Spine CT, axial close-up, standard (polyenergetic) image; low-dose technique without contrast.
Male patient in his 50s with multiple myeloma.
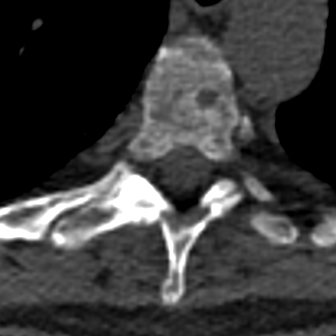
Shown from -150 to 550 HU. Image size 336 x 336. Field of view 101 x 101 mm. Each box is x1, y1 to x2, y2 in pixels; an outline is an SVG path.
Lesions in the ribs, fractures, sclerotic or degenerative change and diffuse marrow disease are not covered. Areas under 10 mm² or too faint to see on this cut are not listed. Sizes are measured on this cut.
Region: thoracic spine.
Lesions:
0.7 x 0.6 cm lytic lesion, outline M201 90H211L217 95L213 105L205 109L196 102Z.
Total: one lytic lesion.